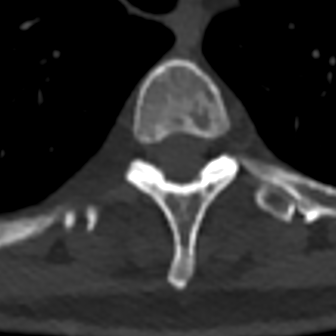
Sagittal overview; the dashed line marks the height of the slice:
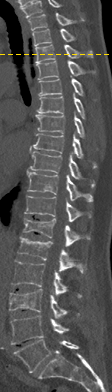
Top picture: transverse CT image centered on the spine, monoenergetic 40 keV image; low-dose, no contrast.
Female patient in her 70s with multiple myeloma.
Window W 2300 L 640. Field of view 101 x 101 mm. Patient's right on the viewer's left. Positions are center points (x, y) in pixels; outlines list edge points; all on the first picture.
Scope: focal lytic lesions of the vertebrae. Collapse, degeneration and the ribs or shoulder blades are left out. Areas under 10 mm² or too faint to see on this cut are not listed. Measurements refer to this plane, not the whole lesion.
Levels in the slice: T3 and T4.
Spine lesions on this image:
Focal lytic lesion, 5 x 4 mm, at center (200, 120).